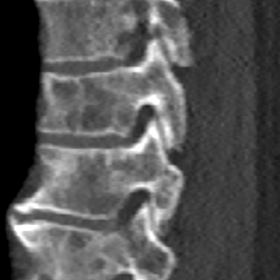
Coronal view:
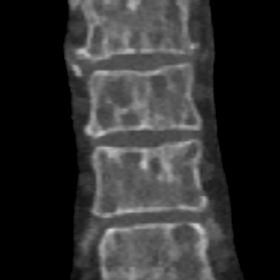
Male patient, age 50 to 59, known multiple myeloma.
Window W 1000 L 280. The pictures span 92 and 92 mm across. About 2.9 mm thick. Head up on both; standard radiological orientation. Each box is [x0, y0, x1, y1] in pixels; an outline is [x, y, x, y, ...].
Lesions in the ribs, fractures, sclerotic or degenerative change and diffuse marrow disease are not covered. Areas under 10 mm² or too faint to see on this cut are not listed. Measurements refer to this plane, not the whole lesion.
Two enlarged CT reformats of a vertebra, sagittal then coronal, monoenergetic 80 keV image; low-dose, no contrast.
Thoracic spine.
The pictures are centered on T8. Also in view: T7, T9 and T10.
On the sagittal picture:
Osteolytic lesion, 6 by 4 mm, at [118, 31, 133, 44].
Osteolytic lesion, 8 by 6 mm, outline [70, 82, 75, 86, 73, 95, 66, 100, 58, 98, 53, 91, 53, 86, 57, 83].
Osteolytic lesion, 18 by 14 mm, outline [81, 80, 89, 80, 95, 87, 105, 91, 110, 98, 105, 108, 108, 124, 102, 129, 89, 130, 80, 124, 71, 129, 65, 120, 65, 116, 70, 113, 75, 113, 78, 118, 81, 117, 87, 105, 98, 103, 91, 93, 85, 92, 85, 86].
Osteolytic lesion, 10 by 8 mm, outline [90, 189, 117, 196, 115, 203, 107, 213, 91, 212, 88, 206].
Osteolytic lesion, 6 by 5 mm, at [70, 232, 86, 248].
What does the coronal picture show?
- Osteolytic lesion, 9 by 4 mm, at [90, 28, 101, 53].
- Osteolytic lesion, 5 by 3 mm, at [132, 34, 140, 47].
- Osteolytic lesion, 5 by 4 mm, at [149, 32, 163, 46].
- Osteolytic lesion, partly visible, at [167, 0, 181, 26].
- Osteolytic lesion, 17 by 10 mm, outline [121, 78, 125, 81, 125, 90, 131, 100, 126, 106, 121, 106, 115, 104, 108, 96, 104, 98, 113, 116, 110, 125, 105, 128, 96, 117, 99, 99, 109, 82].
- Osteolytic lesion, 5 by 4 mm, at [123, 113, 137, 124].
- Osteolytic lesion, 7 by 5 mm, at [150, 76, 166, 96].
- Osteolytic lesion, 7 by 4 mm, at [173, 71, 184, 90].
- Osteolytic lesion, 9 by 5 mm, at [102, 187, 116, 211].
- Osteolytic lesion, 7 by 4 mm, seen as 5 separate areas, of which the first was measured, [179, 167, 193, 186], [184, 189, 198, 202], [150, 158, 160, 173], [185, 144, 196, 158] and [138, 191, 148, 200].
- Osteolytic lesion, partly visible, seen as 2 separate areas, outline [188, 251, 191, 251, 201, 264, 199, 279, 179, 279, 176, 270, 171, 266] and outline [182, 224, 190, 226, 193, 230, 192, 244, 178, 243, 174, 239, 173, 230].
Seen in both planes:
Sagittal [118, 31, 133, 44] matches coronal [90, 28, 101, 53]; AP 5 mm, transverse 4 mm, craniocaudal 8 mm.
The lesion at [53, 82, 75, 100] (sagittal) is the one at [123, 113, 137, 124] (coronal): 7 mm front to back, 5 mm side to side, 6 mm tall.
Sagittal [65, 80, 110, 130] matches coronal [96, 78, 131, 128]; AP 15 mm, transverse 12 mm, craniocaudal 17 mm.
The lesion at [88, 189, 117, 213] (sagittal) is the one at [102, 187, 116, 211] (coronal): 10 mm front to back, 5 mm side to side, 8 mm tall.